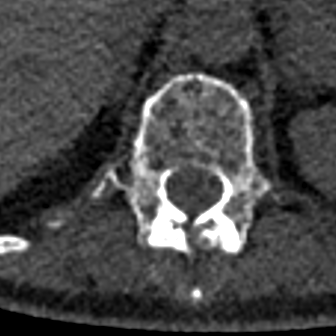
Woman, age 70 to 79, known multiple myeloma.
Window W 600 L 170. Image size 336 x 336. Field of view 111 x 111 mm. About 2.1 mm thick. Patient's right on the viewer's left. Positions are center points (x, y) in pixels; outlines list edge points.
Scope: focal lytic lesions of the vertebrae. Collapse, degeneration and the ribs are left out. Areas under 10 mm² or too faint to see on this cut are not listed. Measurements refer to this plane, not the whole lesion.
Axial CT slice, enlarged on the vertebra, conventional reconstruction; low-dose technique without contrast.
Thoracic spine.
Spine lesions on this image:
[{"label": "focal lytic lesion", "size": "9 x 5 mm", "location": "seen as 2 separate areas, of which the first was measured, center (167, 108) and center (178, 129)"}]